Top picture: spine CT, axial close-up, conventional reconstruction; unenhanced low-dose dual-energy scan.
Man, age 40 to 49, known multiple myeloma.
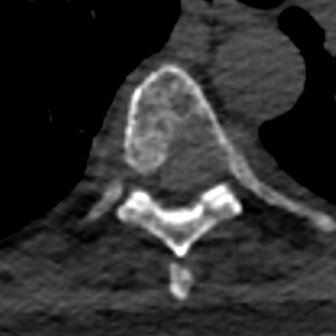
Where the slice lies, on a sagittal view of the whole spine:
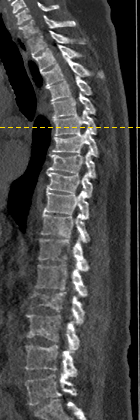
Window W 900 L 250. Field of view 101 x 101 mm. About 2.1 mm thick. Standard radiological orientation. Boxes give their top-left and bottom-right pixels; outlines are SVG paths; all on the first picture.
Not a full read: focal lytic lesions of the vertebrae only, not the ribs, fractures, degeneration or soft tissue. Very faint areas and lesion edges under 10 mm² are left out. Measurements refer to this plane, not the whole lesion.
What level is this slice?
The slice cuts parts of T5, T6 and T7.
T6 lies at x1=118 y1=65 x2=241 y2=256.
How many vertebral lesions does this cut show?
Three lytic lesions.
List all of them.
- Lytic lesion, 9 x 5 mm, at x1=138 y1=101 x2=153 y2=129.
- Lytic lesion, 5 x 3 mm, at x1=161 y1=73 x2=175 y2=87.
- Lytic lesion, 15 x 12 mm, seen as 2 separate areas, of which the first was measured, x1=168 y1=114 x2=218 y2=152 and x1=171 y1=95 x2=192 y2=113.